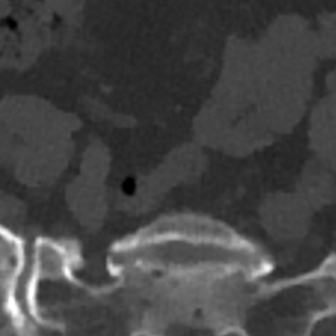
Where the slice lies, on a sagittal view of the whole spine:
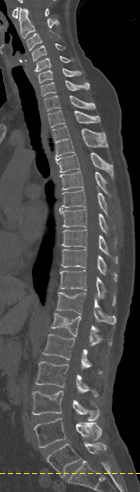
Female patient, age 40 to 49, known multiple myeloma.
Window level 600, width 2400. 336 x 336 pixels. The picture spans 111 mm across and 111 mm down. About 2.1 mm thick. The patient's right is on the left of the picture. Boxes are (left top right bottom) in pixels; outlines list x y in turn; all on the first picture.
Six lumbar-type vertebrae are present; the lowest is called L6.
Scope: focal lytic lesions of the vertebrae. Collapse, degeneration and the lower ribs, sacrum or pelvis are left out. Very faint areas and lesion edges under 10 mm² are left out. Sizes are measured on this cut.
Top picture: transverse CT image centered on the spine, virtual monoenergetic reconstruction at 40 keV; non-contrast, dual-layer spectral CT.
Level: L6.
The vertebra's cross-section is at (114 214 253 251).
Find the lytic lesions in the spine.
No focal lytic lesion is marked on this image.